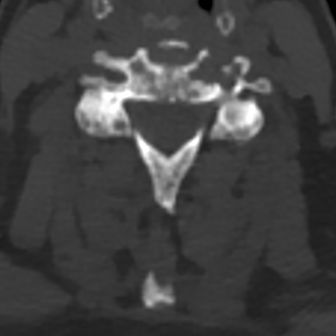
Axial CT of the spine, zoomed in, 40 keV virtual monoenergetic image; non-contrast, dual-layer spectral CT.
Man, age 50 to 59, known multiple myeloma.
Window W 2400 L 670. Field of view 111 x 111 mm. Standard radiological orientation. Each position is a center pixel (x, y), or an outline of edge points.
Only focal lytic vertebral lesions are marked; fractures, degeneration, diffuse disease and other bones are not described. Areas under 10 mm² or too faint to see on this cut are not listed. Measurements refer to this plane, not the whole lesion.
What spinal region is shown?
Region: cervical spine.
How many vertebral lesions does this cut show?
One focal osteolytic lesion.
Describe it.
- Focal osteolytic lesion, 8 mm, at center (201, 71).